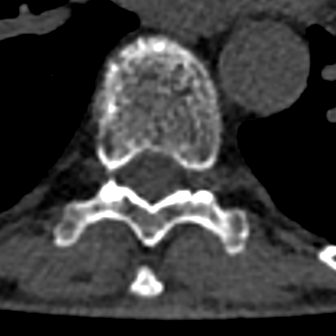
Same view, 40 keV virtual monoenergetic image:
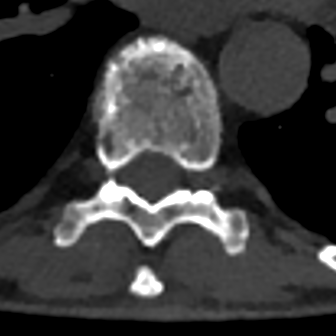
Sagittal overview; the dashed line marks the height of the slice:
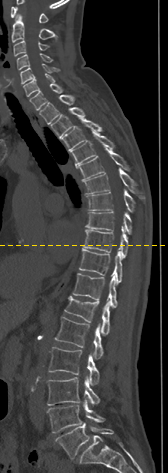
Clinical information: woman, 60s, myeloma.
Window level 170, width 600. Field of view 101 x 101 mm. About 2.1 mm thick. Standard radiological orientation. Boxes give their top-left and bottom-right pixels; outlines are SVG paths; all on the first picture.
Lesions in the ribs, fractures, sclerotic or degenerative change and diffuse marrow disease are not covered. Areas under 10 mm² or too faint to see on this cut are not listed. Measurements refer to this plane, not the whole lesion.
Top picture: spine CT, axial close-up, conventional image; unenhanced low-dose dual-energy scan.
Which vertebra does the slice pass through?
The slice cuts parts of T8 and T9.
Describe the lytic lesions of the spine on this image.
Focal osteolytic lesion, 7 x 4 mm, at x1=99 y1=132 x2=111 y2=154.
Focal osteolytic lesion, 7 x 5 mm, seen as 2 separate areas, of which the first was measured, x1=135 y1=67 x2=156 y2=84 and x1=174 y1=87 x2=191 y2=97.